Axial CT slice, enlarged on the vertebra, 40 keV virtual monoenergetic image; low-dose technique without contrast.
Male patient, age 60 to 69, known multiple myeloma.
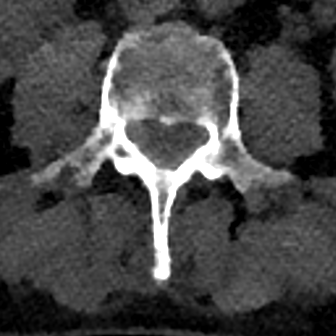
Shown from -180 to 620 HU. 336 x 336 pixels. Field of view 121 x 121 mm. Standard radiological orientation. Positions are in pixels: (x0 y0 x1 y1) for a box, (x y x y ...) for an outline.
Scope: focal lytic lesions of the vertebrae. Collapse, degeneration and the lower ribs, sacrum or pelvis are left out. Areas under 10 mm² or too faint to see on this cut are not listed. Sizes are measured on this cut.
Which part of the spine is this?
The slice lies in the lumbar spine.
The vertebra's cross-section is at (35 25 290 279).
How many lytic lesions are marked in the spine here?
Two focal lytic lesions.
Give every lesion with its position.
- Focal lytic lesion, 9 mm, at (113 67 127 90).
- Focal lytic lesion, 25 mm, at (212 65 230 134).